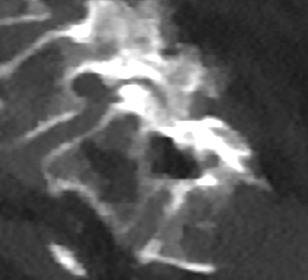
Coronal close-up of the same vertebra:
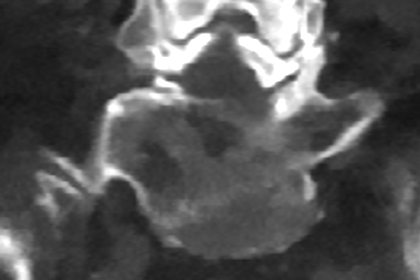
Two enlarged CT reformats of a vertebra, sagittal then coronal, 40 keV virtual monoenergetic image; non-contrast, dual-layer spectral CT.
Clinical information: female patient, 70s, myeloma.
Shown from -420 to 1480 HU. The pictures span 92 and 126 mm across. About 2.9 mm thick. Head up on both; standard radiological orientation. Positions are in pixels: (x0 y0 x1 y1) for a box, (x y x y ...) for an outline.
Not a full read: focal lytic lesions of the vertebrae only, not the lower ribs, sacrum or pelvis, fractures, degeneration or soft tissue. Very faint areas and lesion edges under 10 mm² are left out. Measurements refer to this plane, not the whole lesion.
The pictures show the lumbar spine.
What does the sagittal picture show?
Focal lytic lesion, 17 x 13 mm, at (12 47 59 95).
Focal lytic lesion, 23 x 13 mm, at (83 141 134 202).
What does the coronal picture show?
Focal lytic lesion, 16 x 12 mm, at (133 142 177 192).
Focal lytic lesion, 15 x 11 mm, at (190 117 235 156).
Focal lytic lesion, 19 x 12 mm, outline (341 103 352 104 357 111 362 112 361 115 357 118 345 116 339 119 337 122 341 130 335 135 332 143 321 150 312 150 310 146 314 138 306 134 302 125 318 121 301 115 312 115 316 111 335 111 340 108).
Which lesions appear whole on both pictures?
The lesion at (83 141 134 202) (sagittal) is the one at (133 142 177 192) (coronal).